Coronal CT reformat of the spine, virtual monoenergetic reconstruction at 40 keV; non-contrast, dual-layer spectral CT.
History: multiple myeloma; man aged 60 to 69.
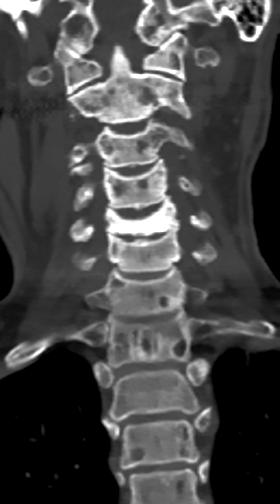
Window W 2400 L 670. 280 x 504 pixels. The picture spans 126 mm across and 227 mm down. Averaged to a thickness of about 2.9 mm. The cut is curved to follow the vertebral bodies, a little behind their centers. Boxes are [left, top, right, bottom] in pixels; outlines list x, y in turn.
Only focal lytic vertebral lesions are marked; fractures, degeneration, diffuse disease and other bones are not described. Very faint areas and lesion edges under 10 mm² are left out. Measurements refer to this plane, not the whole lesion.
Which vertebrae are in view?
Levels shown: C1 to T4.
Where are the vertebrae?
C1: [28, 33, 218, 93]; C2: [67, 50, 191, 123]; C3: [68, 119, 192, 167]; C4: [72, 159, 201, 208]; C5: [71, 198, 209, 241]; C6: [76, 231, 216, 272]; C7: [87, 267, 207, 315]; T1: [108, 310, 190, 366]; T2: [109, 370, 198, 420]; T3: [120, 420, 199, 468]; T4: [130, 469, 202, 503]
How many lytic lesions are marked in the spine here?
Nine focal lytic lesions.
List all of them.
- 6 x 4 mm focal lytic lesion, at [143, 88, 152, 100].
- 6 x 4 mm focal lytic lesion, at [137, 141, 146, 152].
- 4 x 4 mm focal lytic lesion, at [113, 186, 121, 194].
- 5 x 4 mm focal lytic lesion, at [137, 180, 146, 188].
- 7 x 3 mm focal lytic lesion, at [119, 334, 128, 346].
- 4 x 3 mm focal lytic lesion, at [143, 341, 149, 349].
- 7 x 5 mm focal lytic lesion, at [174, 341, 185, 355].
- 7 x 5 mm focal lytic lesion, at [130, 448, 144, 459].
- 7 x 4 mm focal lytic lesion, at [179, 425, 188, 439].